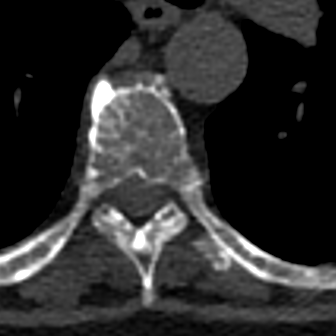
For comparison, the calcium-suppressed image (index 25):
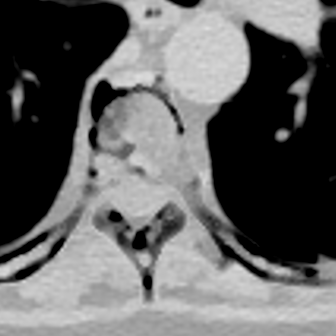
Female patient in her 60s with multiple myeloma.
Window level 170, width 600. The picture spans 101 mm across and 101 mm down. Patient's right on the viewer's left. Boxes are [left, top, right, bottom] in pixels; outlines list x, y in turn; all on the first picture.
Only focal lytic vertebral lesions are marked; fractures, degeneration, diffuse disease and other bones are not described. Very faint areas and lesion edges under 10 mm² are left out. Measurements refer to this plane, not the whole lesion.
First image: spine CT, axial close-up, 80 keV virtual monoenergetic image; unenhanced low-dose dual-energy scan.
The slice lies in the thoracic spine.
Vertebra: [86, 78, 192, 304].
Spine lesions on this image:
- 9 mm osteolytic lesion, at [130, 153, 154, 174].